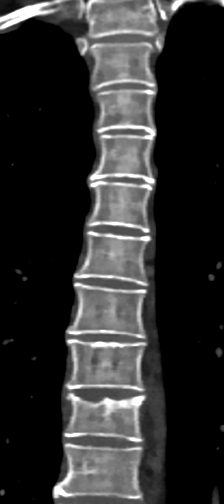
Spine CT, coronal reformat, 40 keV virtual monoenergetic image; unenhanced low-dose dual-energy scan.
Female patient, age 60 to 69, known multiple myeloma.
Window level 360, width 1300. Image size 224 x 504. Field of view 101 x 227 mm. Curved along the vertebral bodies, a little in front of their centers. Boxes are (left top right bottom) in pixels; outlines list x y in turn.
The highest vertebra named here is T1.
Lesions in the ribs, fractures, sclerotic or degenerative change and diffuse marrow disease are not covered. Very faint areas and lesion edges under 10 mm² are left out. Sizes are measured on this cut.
Levels shown: T1 to T10.
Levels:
T1: (87 0 157 37)
T2: (91 42 153 88)
T3: (98 90 153 130)
T4: (91 135 153 180)
T5: (89 181 151 231)
T6: (76 232 149 284)
T7: (68 285 144 337)
T8: (67 341 144 390)
T9: (65 394 144 440)
T10: (54 445 140 498)
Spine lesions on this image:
- Partly shown lytic lesion, at (127 0 136 9).
- 7 mm lytic lesion, at (139 160 147 174).
- 5 mm lytic lesion, at (96 307 101 317).
- 5 mm lytic lesion, at (91 354 97 363).